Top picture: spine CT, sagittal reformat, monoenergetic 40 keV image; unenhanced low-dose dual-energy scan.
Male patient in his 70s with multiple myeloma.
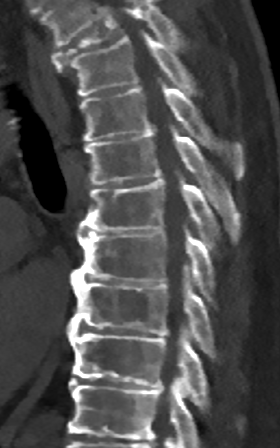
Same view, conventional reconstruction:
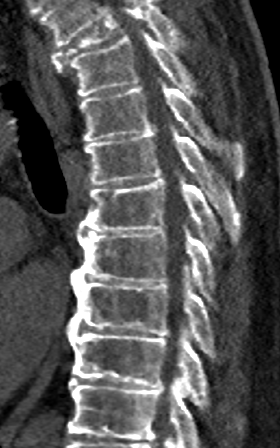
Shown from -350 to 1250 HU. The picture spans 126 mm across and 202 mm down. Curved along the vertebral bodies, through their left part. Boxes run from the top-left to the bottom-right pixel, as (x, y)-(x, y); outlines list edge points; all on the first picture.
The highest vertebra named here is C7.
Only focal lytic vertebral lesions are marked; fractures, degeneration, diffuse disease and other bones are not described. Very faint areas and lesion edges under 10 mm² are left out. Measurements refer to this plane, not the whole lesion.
Vertebrae in view: C7 to T11.
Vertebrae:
C7: (26, 0)-(46, 12)
T1: (41, 0)-(154, 45)
T2: (51, 6)-(180, 69)
T3: (71, 35)-(195, 94)
T4: (80, 88)-(243, 174)
T5: (84, 130)-(239, 238)
T6: (78, 179)-(218, 246)
T7: (73, 231)-(215, 299)
T8: (69, 275)-(215, 357)
T9: (69, 326)-(206, 407)
T10: (69, 378)-(199, 447)
T11: (67, 439)-(174, 447)
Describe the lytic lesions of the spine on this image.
Lytic lesion, 14 mm, seen as 2 separate areas, of which the first was measured, (121, 293)-(148, 319) and (90, 289)-(111, 305).